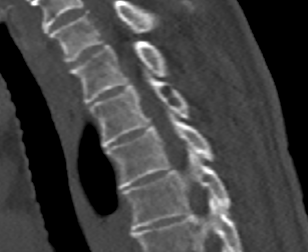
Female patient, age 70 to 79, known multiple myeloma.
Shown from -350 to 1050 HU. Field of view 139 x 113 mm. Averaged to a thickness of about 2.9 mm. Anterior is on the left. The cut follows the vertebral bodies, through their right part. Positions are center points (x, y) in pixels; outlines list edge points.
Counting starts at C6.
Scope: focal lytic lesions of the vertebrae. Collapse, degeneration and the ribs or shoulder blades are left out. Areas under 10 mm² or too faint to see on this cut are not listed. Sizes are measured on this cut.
Sagittal CT reformat of the spine, conventional reconstruction; low-dose, no contrast.
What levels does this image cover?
Vertebrae in view: C6 to T5.
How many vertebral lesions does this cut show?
Two lytic lesions.
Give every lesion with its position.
Partly shown lytic lesion, at center (45, 2).
9 mm lytic lesion, at center (169, 95).